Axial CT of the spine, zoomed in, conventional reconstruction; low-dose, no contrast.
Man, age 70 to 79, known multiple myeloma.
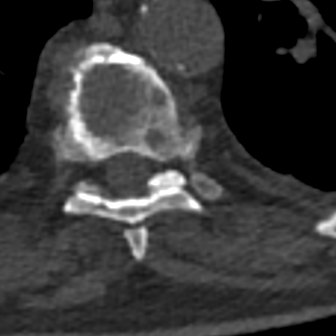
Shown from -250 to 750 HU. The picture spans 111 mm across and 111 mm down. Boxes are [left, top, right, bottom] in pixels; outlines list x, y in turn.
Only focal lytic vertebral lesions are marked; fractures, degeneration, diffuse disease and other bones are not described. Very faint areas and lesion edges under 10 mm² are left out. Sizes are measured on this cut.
The slice lies in the thoracic spine.
Vertebra: [65, 46, 200, 222].
Findings:
[{"label": "focal lytic lesion", "size": "2.5 x 1.9 cm", "location": "outline [110, 64, 123, 67, 128, 78, 138, 80, 135, 91, 138, 111, 116, 133, 98, 136, 80, 109, 83, 82, 95, 67]"},
{"label": "focal lytic lesion", "size": "0.7 x 0.5 cm", "location": "[145, 129, 164, 145]"},
{"label": "focal lytic lesion", "size": "0.6 x 0.5 cm", "location": "[151, 90, 165, 104]"}]